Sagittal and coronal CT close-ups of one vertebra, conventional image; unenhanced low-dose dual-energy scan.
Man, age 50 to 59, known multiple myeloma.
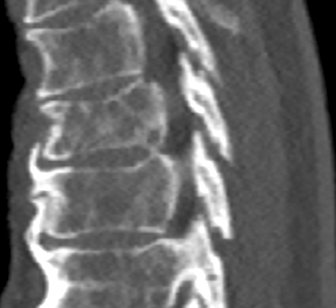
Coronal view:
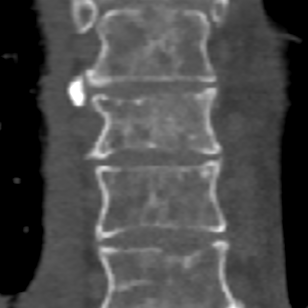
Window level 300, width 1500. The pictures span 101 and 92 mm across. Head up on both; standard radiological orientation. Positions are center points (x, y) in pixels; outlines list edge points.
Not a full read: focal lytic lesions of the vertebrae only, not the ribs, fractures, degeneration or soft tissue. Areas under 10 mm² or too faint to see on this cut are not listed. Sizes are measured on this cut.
Region: thoracic spine.
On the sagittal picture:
Lytic lesion, 20 by 16 mm, at center (92, 47). 10 by 5 mm lytic lesion, outline (73, 104) (79, 107) (84, 118) (92, 120) (94, 127) (86, 128) (71, 123) (68, 116). 5 by 4 mm lytic lesion, seen as 2 separate areas, of which the first was measured, center (97, 107) and center (113, 106). Lytic lesion, 7 by 4 mm, at center (129, 127). Lytic lesion, 8 by 6 mm, at center (134, 99). 16 by 10 mm lytic lesion, seen as 2 separate areas, of which the first was measured, center (113, 197) and center (77, 217). Lytic lesion, 12 by 8 mm, seen as 4 separate areas, of which the first was measured, center (99, 266), outline (154, 269) (170, 269) (171, 270) (171, 275) (167, 279) (168, 281) (168, 285) (166, 286) (159, 286) (155, 283) (155, 281) (152, 277) (147, 280) (140, 280) (139, 281) (139, 284) (140, 285) (139, 291) (142, 293) (143, 295) (143, 307) (129, 307) (131, 305) (131, 301) (132, 299) (136, 298) (140, 292) (135, 285) (134, 281) (131, 278) (132, 273) (135, 271) (142, 271) (146, 275) (149, 275) (152, 273) (152, 271), center (103, 299) and center (159, 300).
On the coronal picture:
Lytic lesion, 17 by 10 mm, at center (125, 47). 18 by 7 mm lytic lesion, seen as 2 separate areas, of which the first was measured, center (190, 46) and center (162, 60). Lytic lesion, 12 by 5 mm, at center (118, 108). 4 by 3 mm lytic lesion, at center (117, 140). Lytic lesion, 5 by 3 mm, at center (141, 130). 20 by 15 mm lytic lesion, seen as 3 separate areas, of which the first was measured, center (129, 200), center (190, 182) and center (182, 209). Lytic lesion, partly visible, outline (209, 249) (215, 251) (213, 273) (225, 299) (222, 307) (210, 307) (207, 299) (201, 303) (195, 301) (187, 288) (176, 291) (178, 303) (161, 296) (145, 297) (130, 307) (111, 307) (116, 292) (151, 283) (144, 277) (121, 278) (112, 270) (113, 256) (129, 254) (144, 272) (148, 268) (176, 266) (188, 270).
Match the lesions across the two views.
Sagittal center (92, 47) matches coronal center (125, 47); AP 19 mm, transverse 12 mm, craniocaudal 17 mm.
Sagittal center (81, 116) matches coronal center (141, 130); AP 8 mm, transverse 4 mm, craniocaudal 7 mm.